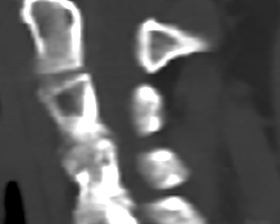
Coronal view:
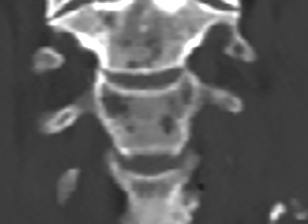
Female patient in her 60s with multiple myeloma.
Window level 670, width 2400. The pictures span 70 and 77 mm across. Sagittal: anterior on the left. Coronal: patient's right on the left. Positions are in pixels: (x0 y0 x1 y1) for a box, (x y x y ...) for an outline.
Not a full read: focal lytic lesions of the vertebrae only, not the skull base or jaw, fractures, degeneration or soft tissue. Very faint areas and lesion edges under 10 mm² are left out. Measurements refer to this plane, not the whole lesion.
Spine CT, one level in sagittal and coronal reformats, 40 keV virtual monoenergetic image; low-dose technique without contrast.
Region: cervical spine.
The pictures are centered on C3. Neighbors in view: C2, C4 and C5.
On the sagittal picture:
- 5 x 4 mm osteolytic lesion, at (57 93 75 112).
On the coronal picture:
- 7 x 5 mm osteolytic lesion, at (102 95 127 115).
- 4 x 3 mm osteolytic lesion, at (159 117 172 132).
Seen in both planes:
The lesion at (57 93 75 112) (sagittal) is the one at (102 95 127 115) (coronal): 5 mm front to back, 6 mm side to side, 5 mm tall.